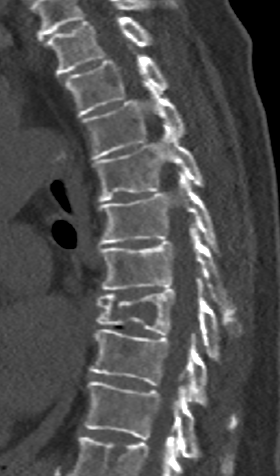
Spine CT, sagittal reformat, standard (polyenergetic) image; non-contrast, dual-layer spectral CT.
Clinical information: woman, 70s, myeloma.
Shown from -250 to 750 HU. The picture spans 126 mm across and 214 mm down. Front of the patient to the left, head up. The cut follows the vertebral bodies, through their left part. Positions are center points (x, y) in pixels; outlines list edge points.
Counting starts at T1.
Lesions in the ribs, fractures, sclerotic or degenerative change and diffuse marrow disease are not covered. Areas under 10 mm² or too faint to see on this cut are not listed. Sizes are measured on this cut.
The image shows T1 to T11.
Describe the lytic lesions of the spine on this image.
| Finding | Size | Location |
|---|---|---|
| osteolytic lesion | 7 x 5 mm | center (56, 12) |
| osteolytic lesion | 10 x 5 mm | center (111, 76) |
| osteolytic lesion | 11 x 9 mm | center (116, 180) |
| osteolytic lesion | 4 x 3 mm | center (119, 264) |
| osteolytic lesion | 21 x 10 mm | center (133, 311) |
| osteolytic lesion | 9 x 7 mm | center (128, 347) |
| osteolytic lesion | 7 x 5 mm | center (118, 449) |